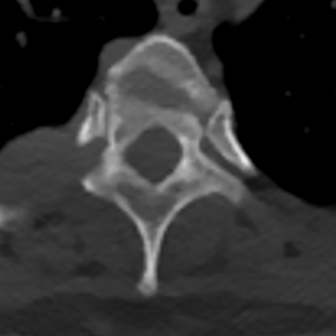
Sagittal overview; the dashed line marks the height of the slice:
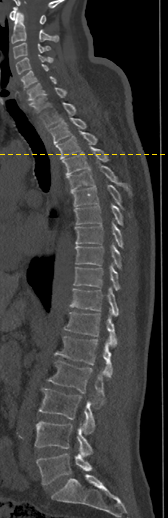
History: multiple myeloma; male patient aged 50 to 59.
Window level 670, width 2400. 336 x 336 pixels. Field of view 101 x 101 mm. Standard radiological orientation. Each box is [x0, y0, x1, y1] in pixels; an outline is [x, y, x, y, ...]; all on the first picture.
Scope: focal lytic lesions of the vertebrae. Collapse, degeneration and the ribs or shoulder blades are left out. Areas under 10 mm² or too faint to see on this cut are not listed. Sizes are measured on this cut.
First image: axial CT of the spine, zoomed in, virtual monoenergetic reconstruction at 40 keV; unenhanced low-dose dual-energy scan.
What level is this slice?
Levels in the slice: T3 and T4.
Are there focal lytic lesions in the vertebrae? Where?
No lytic lesion is recorded on this cut.